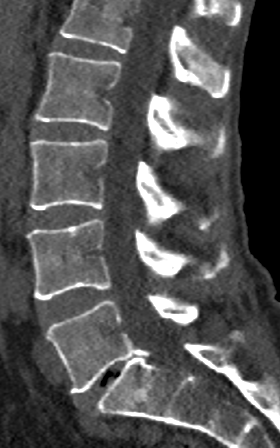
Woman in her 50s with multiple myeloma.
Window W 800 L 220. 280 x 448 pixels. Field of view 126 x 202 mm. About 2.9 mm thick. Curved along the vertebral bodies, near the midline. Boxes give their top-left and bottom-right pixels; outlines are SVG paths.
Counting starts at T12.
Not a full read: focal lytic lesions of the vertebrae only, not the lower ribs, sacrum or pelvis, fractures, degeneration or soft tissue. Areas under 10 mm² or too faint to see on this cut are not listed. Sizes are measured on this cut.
Spine CT, sagittal reformat, conventional reconstruction; low-dose, no contrast.
The image shows T12 to L5.
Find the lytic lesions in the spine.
- Partly shown lytic lesion, outline M89 0H103V8L96 21L90 28H87L84 25V18L80 12L90 4Z.